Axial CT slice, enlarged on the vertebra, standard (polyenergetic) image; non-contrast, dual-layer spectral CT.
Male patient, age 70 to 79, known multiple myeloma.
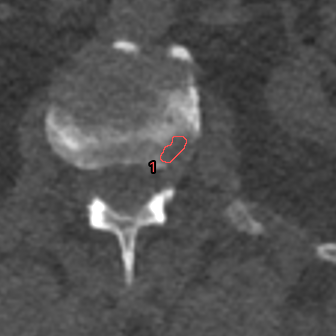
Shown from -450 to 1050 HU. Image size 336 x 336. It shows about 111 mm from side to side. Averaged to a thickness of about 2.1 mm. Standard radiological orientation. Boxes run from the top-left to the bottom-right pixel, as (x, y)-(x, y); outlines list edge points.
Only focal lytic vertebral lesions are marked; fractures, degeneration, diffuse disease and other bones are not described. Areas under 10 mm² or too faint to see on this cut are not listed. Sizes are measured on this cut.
Region: lumbar spine.
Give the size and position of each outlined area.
1. Focal lytic lesion, 10 by 5 mm, outline (174, 137) (182, 137) (185, 140) (183, 147) (169, 161) (163, 160) (161, 156) (165, 148) (172, 144).